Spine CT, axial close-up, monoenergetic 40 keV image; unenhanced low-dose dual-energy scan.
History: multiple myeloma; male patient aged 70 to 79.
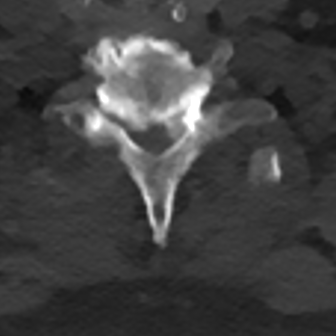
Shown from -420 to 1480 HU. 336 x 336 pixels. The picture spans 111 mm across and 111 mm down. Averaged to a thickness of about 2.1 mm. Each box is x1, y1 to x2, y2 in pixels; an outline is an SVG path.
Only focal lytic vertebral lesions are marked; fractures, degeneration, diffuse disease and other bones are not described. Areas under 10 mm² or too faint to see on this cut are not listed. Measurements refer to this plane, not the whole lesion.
Cervical and thoracic spine.
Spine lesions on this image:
No focal lytic lesion is marked on this image.